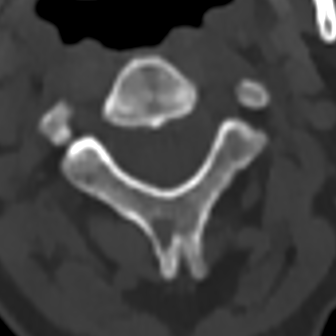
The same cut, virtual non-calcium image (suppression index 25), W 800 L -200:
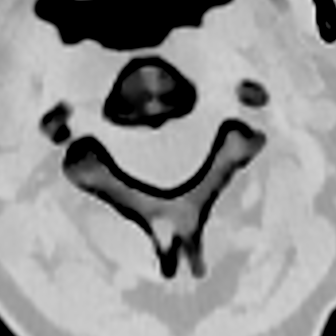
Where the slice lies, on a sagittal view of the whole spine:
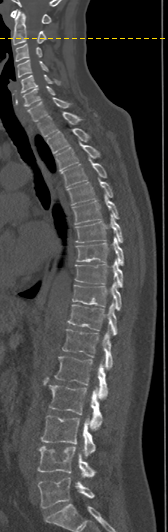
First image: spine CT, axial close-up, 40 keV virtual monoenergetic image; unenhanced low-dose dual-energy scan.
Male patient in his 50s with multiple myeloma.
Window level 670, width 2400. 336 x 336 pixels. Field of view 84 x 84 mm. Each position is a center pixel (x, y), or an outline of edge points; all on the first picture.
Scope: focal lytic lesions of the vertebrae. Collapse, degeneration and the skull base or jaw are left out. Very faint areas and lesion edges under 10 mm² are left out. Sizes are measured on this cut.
Level: C2.
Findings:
7 x 6 mm focal osteolytic lesion, at center (164, 233).
Total: one focal osteolytic lesion.